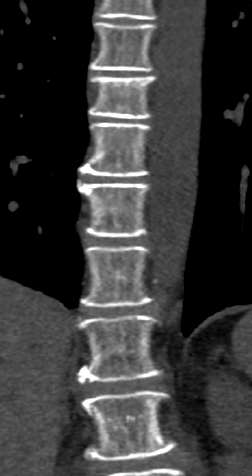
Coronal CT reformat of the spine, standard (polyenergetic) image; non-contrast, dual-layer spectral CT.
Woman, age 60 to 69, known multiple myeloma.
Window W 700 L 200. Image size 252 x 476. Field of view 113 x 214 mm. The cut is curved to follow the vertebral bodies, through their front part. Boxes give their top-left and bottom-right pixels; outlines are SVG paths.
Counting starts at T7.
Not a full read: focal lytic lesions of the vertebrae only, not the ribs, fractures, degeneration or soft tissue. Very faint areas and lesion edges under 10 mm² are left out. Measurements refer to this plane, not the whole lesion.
The image shows T7 to L3.
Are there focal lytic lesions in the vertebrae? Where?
Focal lytic lesion, 6 x 4 mm, at x1=112 y1=31 x2=121 y2=42. 5 x 3 mm focal lytic lesion, at x1=105 y1=155 x2=115 y2=162. 7 x 5 mm focal lytic lesion, at x1=101 y1=215 x2=113 y2=228. 6 x 5 mm focal lytic lesion, at x1=94 y1=328 x2=104 y2=341.
In all, four focal lytic lesions on this image.